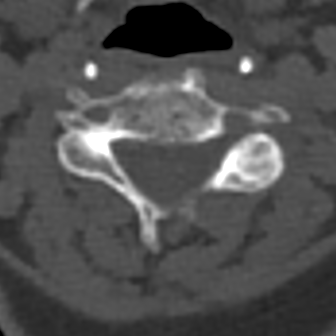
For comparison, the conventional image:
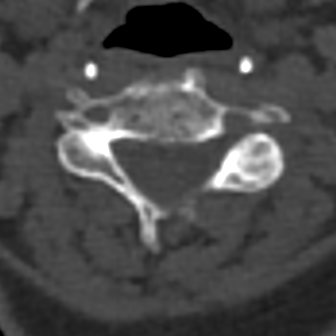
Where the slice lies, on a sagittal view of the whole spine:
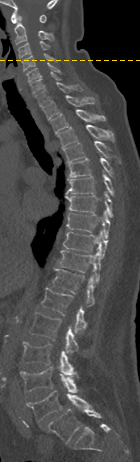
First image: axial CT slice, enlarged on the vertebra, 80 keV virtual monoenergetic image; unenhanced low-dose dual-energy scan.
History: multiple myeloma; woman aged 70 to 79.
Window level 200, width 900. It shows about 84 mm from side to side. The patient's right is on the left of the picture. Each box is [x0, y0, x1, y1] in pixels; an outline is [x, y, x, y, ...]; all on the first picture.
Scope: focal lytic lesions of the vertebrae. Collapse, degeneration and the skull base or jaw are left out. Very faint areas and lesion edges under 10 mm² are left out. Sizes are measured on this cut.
The slice cuts parts of C4 and C5.
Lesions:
No focal lytic lesion is marked on this image.